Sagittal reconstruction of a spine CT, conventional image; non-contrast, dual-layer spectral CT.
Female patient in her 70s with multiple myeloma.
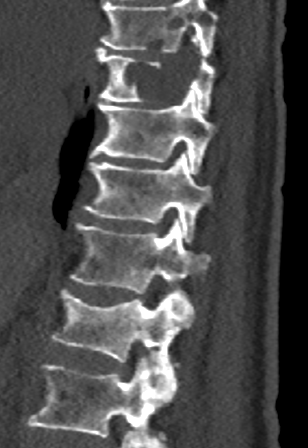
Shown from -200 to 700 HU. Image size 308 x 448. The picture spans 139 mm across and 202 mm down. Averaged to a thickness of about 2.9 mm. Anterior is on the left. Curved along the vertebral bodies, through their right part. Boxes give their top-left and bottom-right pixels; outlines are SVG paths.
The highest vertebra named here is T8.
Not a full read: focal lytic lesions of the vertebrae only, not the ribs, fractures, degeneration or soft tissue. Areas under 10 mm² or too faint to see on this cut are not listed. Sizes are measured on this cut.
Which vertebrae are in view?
Levels shown: T8 to L3.
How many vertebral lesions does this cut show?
Nine lytic lesions.
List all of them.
- Lytic lesion, 5 x 4 mm, at x1=122 y1=16 x2=130 y2=26.
- Lytic lesion, 7 x 4 mm, at x1=137 y1=25 x2=149 y2=35.
- Lytic lesion, 8 x 5 mm, at x1=148 y1=39 x2=162 y2=49.
- Lytic lesion, 8 x 5 mm, at x1=168 y1=17 x2=182 y2=28.
- Lytic lesion, 34 x 18 mm, outline M161 61L199 63L195 76L185 89L169 86L155 100L145 101L140 97L137 87L129 85L125 76L126 68L131 63L143 62L159 70Z; about 40 HU inside.
- Lytic lesion, 5 x 4 mm, at x1=134 y1=133 x2=143 y2=142.
- Lytic lesion, 8 x 5 mm, at x1=151 y1=122 x2=169 y2=133.
- Lytic lesion, 6 x 4 mm, at x1=89 y1=259 x2=99 y2=270.
- Lytic lesion, 5 x 3 mm, at x1=146 y1=258 x2=156 y2=265.